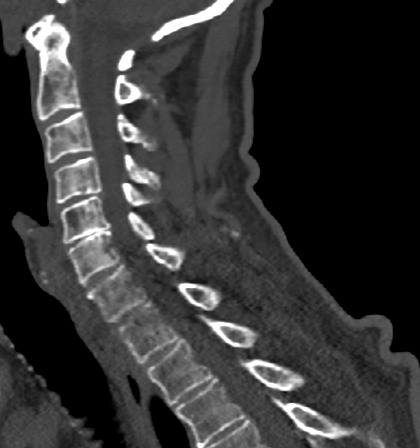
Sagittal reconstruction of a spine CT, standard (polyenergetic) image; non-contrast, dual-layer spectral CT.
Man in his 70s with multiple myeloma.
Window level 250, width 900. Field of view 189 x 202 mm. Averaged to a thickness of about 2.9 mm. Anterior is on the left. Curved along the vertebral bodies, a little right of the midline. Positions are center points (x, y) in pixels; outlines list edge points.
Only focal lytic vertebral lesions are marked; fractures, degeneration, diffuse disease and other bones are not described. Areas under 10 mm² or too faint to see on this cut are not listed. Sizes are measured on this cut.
The image shows C1 to T4.
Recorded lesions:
Lytic lesion, 12 by 4 mm, at center (46, 89). Lytic lesion, 10 by 5 mm, at center (72, 219). 4 by 3 mm lytic lesion, at center (86, 269). 8 by 4 mm lytic lesion, at center (108, 250). Lytic lesion, 5 by 4 mm, at center (133, 281). Lytic lesion, 6 by 4 mm, at center (163, 375).
Summary: six lytic lesions. Largest: 12 by 4 mm.